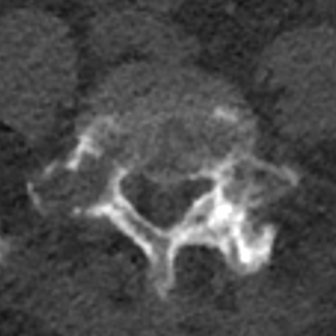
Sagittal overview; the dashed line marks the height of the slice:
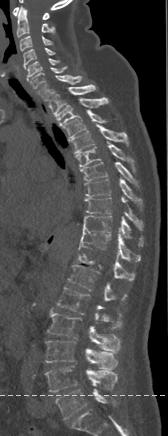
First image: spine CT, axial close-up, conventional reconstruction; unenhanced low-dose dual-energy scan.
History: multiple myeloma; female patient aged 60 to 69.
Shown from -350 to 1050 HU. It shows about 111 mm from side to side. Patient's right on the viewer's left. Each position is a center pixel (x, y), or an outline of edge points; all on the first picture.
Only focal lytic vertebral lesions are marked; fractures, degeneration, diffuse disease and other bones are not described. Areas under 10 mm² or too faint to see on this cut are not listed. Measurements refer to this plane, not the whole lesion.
This is L5.
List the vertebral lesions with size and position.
Focal osteolytic lesion, 11 by 9 mm, seen as 3 separate areas, of which the first was measured, center (54, 185), outline (117, 147) (121, 151) (116, 157) (104, 157) (107, 167) (105, 174) (94, 184) (88, 182) (82, 174) (90, 168) (90, 160) (98, 161) (105, 156) (105, 151) and center (161, 162); attenuation near 0 HU.